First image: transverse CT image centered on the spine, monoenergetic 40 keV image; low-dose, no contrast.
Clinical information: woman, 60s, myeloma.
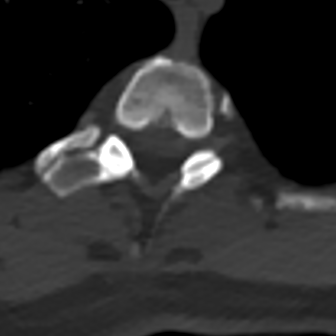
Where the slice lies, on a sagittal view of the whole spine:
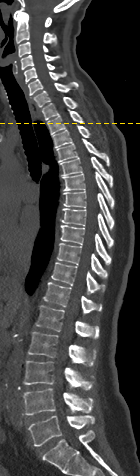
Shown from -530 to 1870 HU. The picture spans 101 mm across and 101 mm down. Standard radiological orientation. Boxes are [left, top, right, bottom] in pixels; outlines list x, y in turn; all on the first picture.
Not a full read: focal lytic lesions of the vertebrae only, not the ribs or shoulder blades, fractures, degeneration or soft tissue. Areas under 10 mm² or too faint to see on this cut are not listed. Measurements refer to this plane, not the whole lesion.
Levels in the slice: T2 and T3.
Lesions:
No lytic lesion is recorded on this cut.